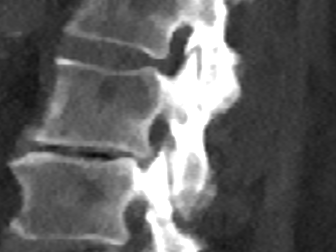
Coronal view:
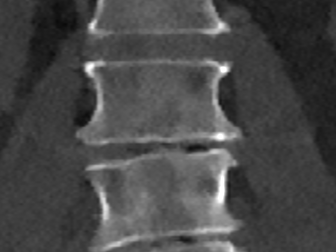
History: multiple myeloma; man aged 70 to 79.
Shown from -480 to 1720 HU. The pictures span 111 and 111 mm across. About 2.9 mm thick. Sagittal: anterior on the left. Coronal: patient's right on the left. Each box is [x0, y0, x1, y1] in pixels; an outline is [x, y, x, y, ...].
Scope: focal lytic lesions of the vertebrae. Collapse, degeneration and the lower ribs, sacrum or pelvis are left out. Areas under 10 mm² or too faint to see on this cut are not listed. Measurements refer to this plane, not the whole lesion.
Two enlarged CT reformats of a vertebra, sagittal then coronal, monoenergetic 40 keV image; low-dose, no contrast.
The pictures show the lumbar spine.
Centered on L2. Neighbors in view: L1, L3 and L4.
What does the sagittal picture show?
Focal osteolytic lesion, 6 by 5 mm, at [100, 82, 115, 98]. Focal osteolytic lesion, 7 by 3 mm, at [85, 182, 100, 197].
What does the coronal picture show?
Focal osteolytic lesion, 6 by 5 mm, at [189, 73, 205, 90]. 10 by 3 mm focal osteolytic lesion, at [109, 172, 119, 200].
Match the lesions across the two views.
The lesion at [100, 82, 115, 98] (sagittal) is the one at [189, 73, 205, 90] (coronal): 5 mm front to back, 5 mm side to side, 6 mm tall.